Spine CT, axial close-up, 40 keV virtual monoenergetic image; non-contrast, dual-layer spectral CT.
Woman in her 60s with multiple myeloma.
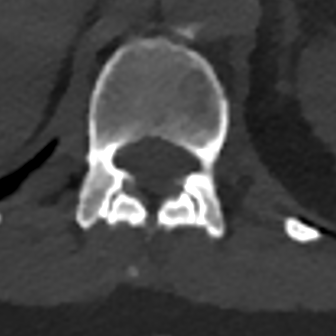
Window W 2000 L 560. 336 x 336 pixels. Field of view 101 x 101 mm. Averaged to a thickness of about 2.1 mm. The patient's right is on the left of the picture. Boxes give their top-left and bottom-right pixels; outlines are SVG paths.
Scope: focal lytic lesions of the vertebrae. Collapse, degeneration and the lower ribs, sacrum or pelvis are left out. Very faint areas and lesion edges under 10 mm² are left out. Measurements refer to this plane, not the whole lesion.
Thoracic and lumbar spine.
The vertebra's cross-section is at x1=77 y1=39 x2=228 y2=236.
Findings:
Focal lytic lesion, 1.3 x 0.5 cm, at x1=191 y1=71 x2=209 y2=112.
Total: one focal lytic lesion.